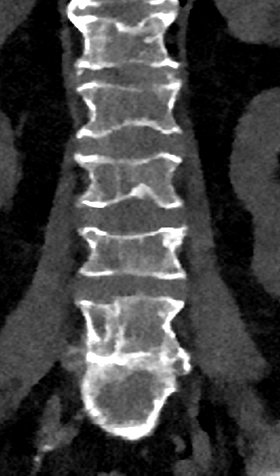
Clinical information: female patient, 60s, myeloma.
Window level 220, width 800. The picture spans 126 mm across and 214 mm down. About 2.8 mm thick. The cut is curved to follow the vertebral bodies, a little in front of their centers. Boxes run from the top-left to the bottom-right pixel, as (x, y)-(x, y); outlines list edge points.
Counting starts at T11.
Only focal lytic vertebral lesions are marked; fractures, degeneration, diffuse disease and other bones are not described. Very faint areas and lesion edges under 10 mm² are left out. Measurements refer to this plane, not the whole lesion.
Coronal reconstruction of a spine CT, monoenergetic 40 keV image; low-dose, no contrast.
Levels shown: T11 to L5.
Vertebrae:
T11: (68, 0)-(163, 8)
T12: (68, 14)-(176, 68)
L1: (77, 83)-(179, 136)
L2: (77, 153)-(181, 206)
L3: (81, 228)-(183, 277)
L4: (79, 297)-(185, 360)
L5: (79, 360)-(177, 429)
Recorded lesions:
- 12 x 6 mm lytic lesion, at (91, 311)-(105, 336).
- 15 x 12 mm lytic lesion, at (129, 302)-(156, 331).